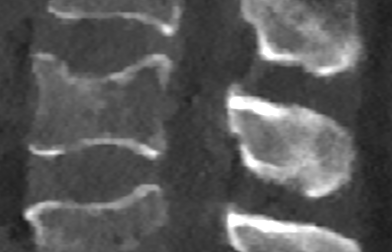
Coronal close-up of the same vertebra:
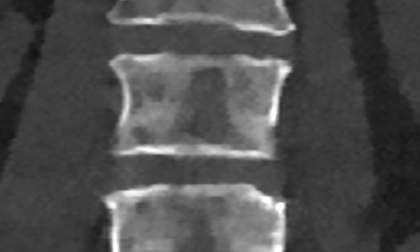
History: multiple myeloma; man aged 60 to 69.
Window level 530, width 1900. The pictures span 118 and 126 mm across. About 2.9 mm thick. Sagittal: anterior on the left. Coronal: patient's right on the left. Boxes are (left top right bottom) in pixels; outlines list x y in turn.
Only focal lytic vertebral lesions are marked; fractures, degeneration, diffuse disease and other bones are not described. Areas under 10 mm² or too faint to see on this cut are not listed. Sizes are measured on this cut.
Spine CT, one level in sagittal and coronal reformats, monoenergetic 40 keV image; unenhanced low-dose dual-energy scan.
Lumbar spine.
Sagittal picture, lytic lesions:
- 23 x 18 mm focal lytic lesion, outline (146 67 155 68 155 76 165 101 161 111 152 118 152 133 148 141 141 141 127 120 133 110 123 107 112 113 107 107 110 101 119 105 123 101 123 91 105 89 104 86 108 81 122 86 134 79 137 71).
- Partly shown focal lytic lesion, at (128 213 167 251).
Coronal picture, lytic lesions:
- Partly shown focal lytic lesion, at (119 0 136 15).
- 7 x 4 mm focal lytic lesion, at (132 126 152 143).
- 23 x 17 mm focal lytic lesion, at (179 67 235 143).
- Partly shown focal lytic lesion, at (178 212 216 251).
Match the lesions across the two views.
Sagittal (104 67 165 141) matches coronal (179 67 235 143); AP 18 mm, transverse 17 mm, craniocaudal 23 mm.